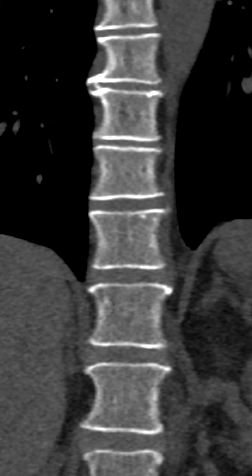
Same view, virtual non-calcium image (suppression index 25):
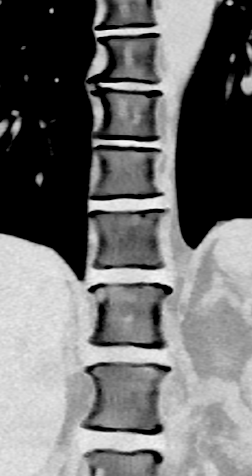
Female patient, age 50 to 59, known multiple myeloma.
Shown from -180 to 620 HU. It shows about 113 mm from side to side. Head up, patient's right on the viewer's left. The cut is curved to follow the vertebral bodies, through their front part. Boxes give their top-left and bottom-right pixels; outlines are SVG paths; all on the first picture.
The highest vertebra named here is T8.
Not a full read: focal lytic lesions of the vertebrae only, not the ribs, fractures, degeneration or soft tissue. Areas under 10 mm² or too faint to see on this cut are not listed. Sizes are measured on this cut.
Top picture: spine CT, coronal reformat, conventional reconstruction; low-dose technique without contrast.
Vertebrae in view: T8 to L3.
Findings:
7 by 3 mm lytic lesion, at x1=124 y1=48 x2=131 y2=63. 12 by 7 mm lytic lesion, at x1=118 y1=101 x2=140 y2=123.
In all, two lytic lesions on this image. Largest: 12 by 7 mm.